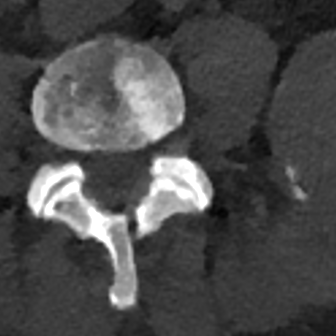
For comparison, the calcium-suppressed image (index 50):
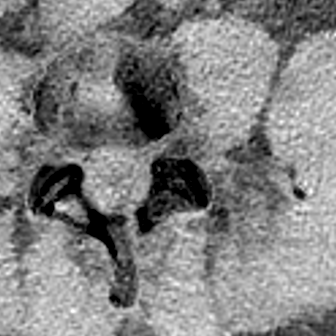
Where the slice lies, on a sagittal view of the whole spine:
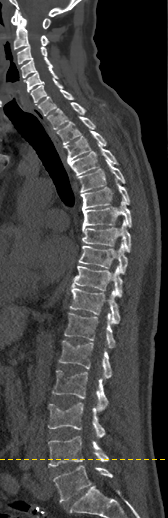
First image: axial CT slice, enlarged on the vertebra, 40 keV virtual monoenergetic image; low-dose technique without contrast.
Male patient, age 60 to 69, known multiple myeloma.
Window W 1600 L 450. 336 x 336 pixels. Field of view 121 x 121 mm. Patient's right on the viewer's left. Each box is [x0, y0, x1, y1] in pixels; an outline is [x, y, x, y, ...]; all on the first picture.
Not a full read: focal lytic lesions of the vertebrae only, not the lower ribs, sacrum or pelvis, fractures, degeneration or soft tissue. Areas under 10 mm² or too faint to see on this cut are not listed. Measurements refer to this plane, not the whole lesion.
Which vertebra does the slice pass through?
The slice cuts parts of L4 and L5.
L4 lies at [31, 39, 198, 309].
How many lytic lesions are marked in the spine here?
One osteolytic lesion.
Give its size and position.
9 x 7 mm osteolytic lesion, at [99, 90, 119, 115].